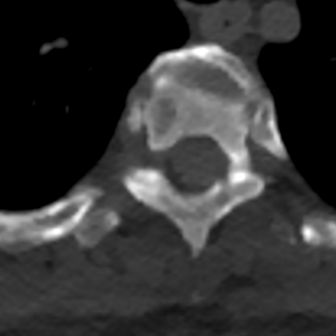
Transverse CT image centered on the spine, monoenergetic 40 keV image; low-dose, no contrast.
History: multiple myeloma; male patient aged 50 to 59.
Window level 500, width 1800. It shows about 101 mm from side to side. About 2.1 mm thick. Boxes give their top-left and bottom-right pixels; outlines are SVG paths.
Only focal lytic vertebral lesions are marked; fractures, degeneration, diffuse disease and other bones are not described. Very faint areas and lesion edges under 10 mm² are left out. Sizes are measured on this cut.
Thoracic spine.
Findings:
11 by 6 mm focal lytic lesion, at x1=157 y1=98 x2=175 y2=133.
Total: one focal lytic lesion.